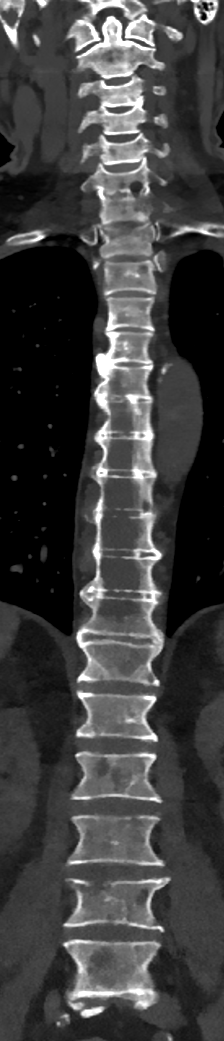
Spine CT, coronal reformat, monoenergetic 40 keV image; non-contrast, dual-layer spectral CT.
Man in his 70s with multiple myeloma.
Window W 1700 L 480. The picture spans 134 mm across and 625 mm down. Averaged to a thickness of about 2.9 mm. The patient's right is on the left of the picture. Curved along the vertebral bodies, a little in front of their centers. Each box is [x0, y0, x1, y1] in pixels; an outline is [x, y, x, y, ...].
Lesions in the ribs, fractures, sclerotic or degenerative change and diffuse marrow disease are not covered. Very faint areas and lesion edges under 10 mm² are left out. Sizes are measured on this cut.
The image shows C1 to L5.
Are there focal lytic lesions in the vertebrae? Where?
7 by 5 mm focal osteolytic lesion, at [103, 51, 111, 61].
9 by 8 mm focal osteolytic lesion, in 2 parts (size of the first), [129, 182, 142, 195] and [140, 197, 154, 204].
5 by 4 mm focal osteolytic lesion, at [140, 265, 147, 272].
7 by 5 mm focal osteolytic lesion, at [117, 312, 124, 321].
13 by 8 mm focal osteolytic lesion, at [109, 372, 121, 393].
16 by 12 mm focal osteolytic lesion, outline [118, 412, 131, 413, 131, 425, 133, 427, 131, 430, 124, 431, 120, 429, 111, 429, 111, 421, 118, 415].
21 by 16 mm focal osteolytic lesion, outline [116, 439, 133, 441, 134, 452, 131, 454, 131, 468, 129, 469, 113, 468, 108, 464, 108, 451, 111, 446, 110, 442].
22 by 20 mm focal osteolytic lesion, outline [109, 478, 128, 478, 131, 483, 135, 485, 137, 498, 131, 507, 115, 507, 114, 510, 110, 510, 104, 503, 104, 484].
27 by 20 mm focal osteolytic lesion, outline [106, 515, 128, 517, 137, 520, 141, 530, 138, 531, 137, 537, 133, 540, 136, 547, 112, 548, 103, 545, 101, 521].
28 by 19 mm focal osteolytic lesion, outline [102, 558, 132, 560, 134, 566, 139, 571, 138, 587, 136, 589, 105, 588, 101, 576].
26 by 14 mm focal osteolytic lesion, outline [103, 599, 133, 601, 139, 605, 140, 612, 126, 614, 122, 617, 123, 621, 120, 622, 114, 615, 106, 616, 97, 613, 101, 604, 101, 600].
10 by 6 mm focal osteolytic lesion, at [98, 759, 108, 775].
9 by 5 mm focal osteolytic lesion, at [111, 768, 119, 782].
15 by 6 mm focal osteolytic lesion, at [79, 884, 103, 893].
11 by 6 mm focal osteolytic lesion, at [136, 888, 147, 904].
13 by 9 mm focal osteolytic lesion, at [91, 949, 109, 969].